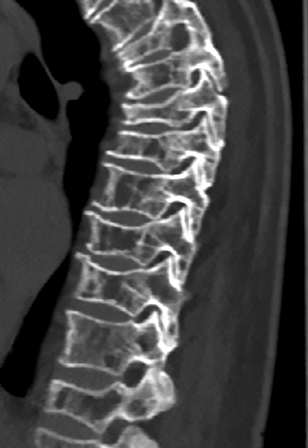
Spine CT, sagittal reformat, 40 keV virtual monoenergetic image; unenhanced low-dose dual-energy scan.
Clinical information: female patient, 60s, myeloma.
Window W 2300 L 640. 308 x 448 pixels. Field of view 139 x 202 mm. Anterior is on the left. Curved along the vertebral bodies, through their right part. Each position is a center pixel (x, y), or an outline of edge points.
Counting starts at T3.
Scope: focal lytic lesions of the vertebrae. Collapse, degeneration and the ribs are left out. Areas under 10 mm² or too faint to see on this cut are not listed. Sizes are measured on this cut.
Levels shown: T3 to L2.
Spine lesions on this image:
13 by 8 mm lytic lesion, outline (115, 4) (118, 4) (125, 10) (121, 17) (125, 22) (126, 31) (111, 22) (111, 18) (108, 14).
10 by 8 mm lytic lesion, at center (160, 74).
9 by 5 mm lytic lesion, in 2 parts (size of the first), center (163, 111) and center (182, 115).
10 by 8 mm lytic lesion, in 2 parts (size of the first), center (153, 148) and center (129, 149).
21 by 14 mm lytic lesion, outline (123, 175) (131, 175) (137, 180) (153, 179) (155, 181) (149, 183) (149, 188) (146, 192) (139, 189) (135, 182) (127, 184) (131, 192) (140, 197) (140, 201) (135, 207) (132, 206) (132, 198) (122, 206) (115, 204) (117, 181).
19 by 10 mm lytic lesion, in 2 parts (size of the first), center (120, 238) and center (150, 239).
19 by 11 mm lytic lesion, in 2 parts (size of the first), center (116, 289) and center (87, 294).
14 by 8 mm lytic lesion, at center (159, 286).
21 by 14 mm lytic lesion, outline (96, 325) (110, 329) (110, 333) (107, 337) (107, 351) (116, 358) (120, 356) (119, 363) (114, 368) (107, 366) (99, 354) (87, 355) (87, 338) (91, 334) (91, 329).
21 by 13 mm lytic lesion, in 2 parts (size of the first), outline (111, 390) (116, 391) (120, 397) (120, 401) (102, 418) (92, 421) (89, 416) (91, 414) (88, 411) (81, 413) (76, 412) (80, 409) (82, 401) (82, 397) (78, 395) (79, 393) (94, 398) (102, 398) and center (62, 397).